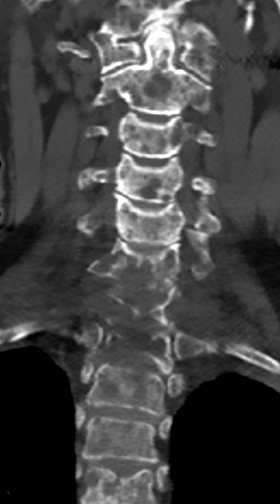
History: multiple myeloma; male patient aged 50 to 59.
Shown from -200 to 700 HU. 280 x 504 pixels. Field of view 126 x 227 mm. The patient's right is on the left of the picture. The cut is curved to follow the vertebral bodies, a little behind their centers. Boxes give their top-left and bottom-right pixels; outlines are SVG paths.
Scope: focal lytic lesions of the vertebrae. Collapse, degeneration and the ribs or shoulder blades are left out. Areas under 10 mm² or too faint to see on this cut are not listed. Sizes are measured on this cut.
Coronal reconstruction of a spine CT, virtual monoenergetic reconstruction at 80 keV; unenhanced low-dose dual-energy scan.
The image shows C1 to T4.
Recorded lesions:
[{"label": "lytic lesion", "size": "8 x 4 mm", "location": "x1=131 y1=91 x2=143 y2=105"},
{"label": "lytic lesion", "size": "12 x 11 mm", "location": "x1=144 y1=74 x2=169 y2=99"},
{"label": "lytic lesion", "size": "11 x 5 mm", "location": "x1=170 y1=121 x2=184 y2=144"},
{"label": "lytic lesion", "size": "10 x 7 mm", "location": "x1=142 y1=179 x2=159 y2=198"},
{"label": "lytic lesion", "size": "66 x 50 mm", "location": "seen as 4 separate areas, of which the first was measured, outline M130 263L136 268L150 265L152 277L162 279L167 288L165 299L149 311L165 327L151 337L164 341L165 357L146 354L158 371L143 372L146 403L138 408L129 403L136 388L131 375L139 373L134 368L108 362L94 368L103 328L95 324L70 333L56 322L60 317L52 315L63 314L70 304L98 288L118 286L107 292L116 296L124 286L105 279Z, outline M52 348L62 350L67 355L81 352L84 348H88L89 351L85 354L82 362L68 361L69 367L74 370L71 373H64L55 362L56 358L45 353V350Z, x1=159 y1=252 x2=173 y2=272 and x1=103 y1=382 x2=117 y2=395"},
{"label": "lytic lesion", "size": "5 x 3 mm", "location": "x1=100 y1=438 x2=110 y2=444"},
{"label": "lytic lesion", "size": "partly visible", "location": "seen as 3 separate areas, x1=132 y1=483 x2=147 y2=503, x1=103 y1=481 x2=119 y2=494 and x1=88 y1=471 x2=99 y2=486"}]